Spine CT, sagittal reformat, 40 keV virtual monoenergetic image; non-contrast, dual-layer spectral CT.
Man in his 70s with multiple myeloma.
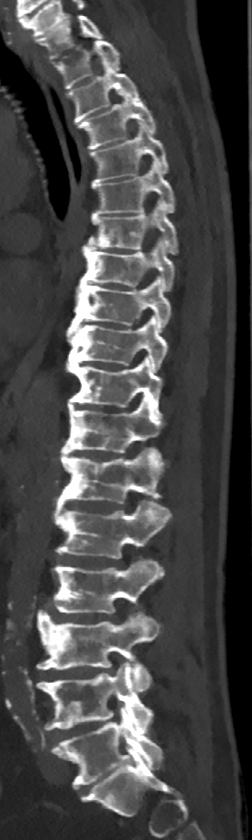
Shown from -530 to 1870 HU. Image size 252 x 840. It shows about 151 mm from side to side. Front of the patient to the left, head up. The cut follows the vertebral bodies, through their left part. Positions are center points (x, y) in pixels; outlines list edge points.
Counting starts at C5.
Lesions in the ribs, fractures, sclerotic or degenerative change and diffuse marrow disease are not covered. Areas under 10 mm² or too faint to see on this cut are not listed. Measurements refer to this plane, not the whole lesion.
Levels shown: C5 to L5.
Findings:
[{"label": "lytic lesion", "size": "12 x 8 mm", "location": "center (71, 59)"},
{"label": "lytic lesion", "size": "12 x 5 mm", "location": "center (117, 163)"},
{"label": "lytic lesion", "size": "8 x 4 mm", "location": "center (124, 229)"},
{"label": "lytic lesion", "size": "6 x 3 mm", "location": "center (92, 375)"},
{"label": "lytic lesion", "size": "10 x 8 mm", "location": "center (93, 439)"},
{"label": "lytic lesion", "size": "4 x 3 mm", "location": "center (106, 418)"},
{"label": "lytic lesion", "size": "26 x 18 mm", "location": "outline (69, 683) (73, 683) (78, 691) (86, 685) (92, 687) (93, 694) (98, 700) (98, 705) (86, 715) (82, 713) (84, 707) (80, 700) (71, 700) (66, 706) (63, 706) (63, 700) (58, 696) (58, 690)"}]